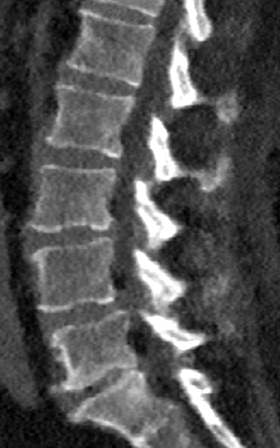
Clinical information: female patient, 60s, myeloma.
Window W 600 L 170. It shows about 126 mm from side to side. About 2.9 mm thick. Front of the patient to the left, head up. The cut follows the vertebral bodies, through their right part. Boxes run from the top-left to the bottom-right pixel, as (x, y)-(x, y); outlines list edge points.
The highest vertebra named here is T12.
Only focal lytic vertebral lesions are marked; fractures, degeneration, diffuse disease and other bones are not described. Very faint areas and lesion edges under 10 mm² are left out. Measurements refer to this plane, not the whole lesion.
Sagittal CT reformat of the spine, 120 keV virtual monoenergetic image; non-contrast, dual-layer spectral CT.
The image shows T12 to L5.
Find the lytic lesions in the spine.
No focal lytic lesion is marked on this image.